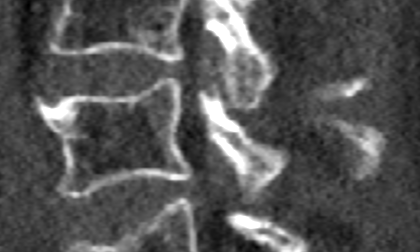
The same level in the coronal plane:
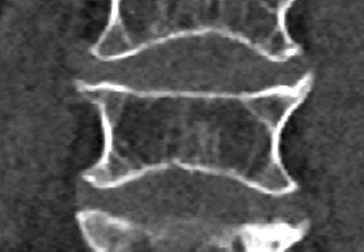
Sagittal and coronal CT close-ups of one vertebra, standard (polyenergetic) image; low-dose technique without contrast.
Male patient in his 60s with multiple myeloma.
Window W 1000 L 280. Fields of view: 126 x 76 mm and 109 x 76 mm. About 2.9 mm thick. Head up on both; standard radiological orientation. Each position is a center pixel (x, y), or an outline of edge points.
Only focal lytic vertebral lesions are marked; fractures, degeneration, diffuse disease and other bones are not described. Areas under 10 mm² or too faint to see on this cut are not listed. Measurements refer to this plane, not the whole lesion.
Region: lumbar spine.
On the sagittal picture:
Partly shown focal lytic lesion, at center (118, 22). 31 by 22 mm focal lytic lesion, outline (91, 102) (100, 104) (109, 115) (119, 114) (124, 108) (145, 108) (153, 139) (166, 164) (123, 167) (96, 175) (75, 152) (76, 144) (85, 137) (77, 123) (79, 111). Focal lytic lesion, partly shown, outline (156, 232) (166, 243) (171, 246) (184, 246) (186, 250) (139, 251) (145, 237).
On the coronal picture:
18 by 10 mm focal lytic lesion, in 4 parts (size of the first), outline (251, 1) (276, 18) (271, 34) (279, 34) (283, 38) (283, 45) (279, 50) (272, 50) (270, 35) (250, 39) (243, 31) (234, 29) (229, 23) (230, 16) (242, 20), center (139, 18), center (209, 10) and center (184, 19). 28 by 16 mm focal lytic lesion, in 2 parts (size of the first), outline (232, 100) (246, 109) (248, 118) (261, 124) (270, 136) (267, 163) (254, 176) (223, 162) (214, 115) (188, 123) (194, 106) (207, 113) and outline (161, 98) (166, 101) (169, 111) (166, 125) (179, 131) (176, 151) (159, 162) (142, 162) (137, 157) (120, 155) (116, 146) (123, 147) (127, 142) (115, 135) (116, 113) (109, 110) (109, 102) (120, 109) (134, 100) (156, 101). Focal lytic lesion, partly shown, at center (144, 246).